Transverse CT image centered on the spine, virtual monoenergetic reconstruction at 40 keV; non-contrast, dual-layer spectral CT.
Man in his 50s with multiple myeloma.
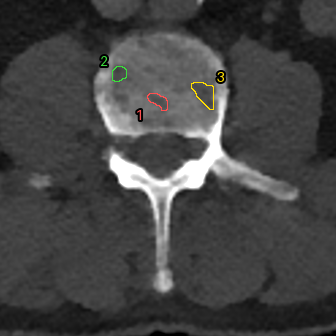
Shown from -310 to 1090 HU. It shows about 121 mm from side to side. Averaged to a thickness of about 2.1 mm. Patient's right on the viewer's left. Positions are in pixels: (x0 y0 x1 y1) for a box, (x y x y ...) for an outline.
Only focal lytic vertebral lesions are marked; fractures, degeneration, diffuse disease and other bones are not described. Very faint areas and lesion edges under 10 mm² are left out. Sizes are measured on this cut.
Lumbar spine.
Level: L3.
Vertebra: (32 32 296 291).
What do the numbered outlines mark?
1. Focal lytic lesion, 8 x 4 mm, at (148 94 166 109).
2. 6 x 4 mm focal lytic lesion, at (113 67 125 80).
3. 11 x 6 mm focal lytic lesion, at (192 83 212 108).